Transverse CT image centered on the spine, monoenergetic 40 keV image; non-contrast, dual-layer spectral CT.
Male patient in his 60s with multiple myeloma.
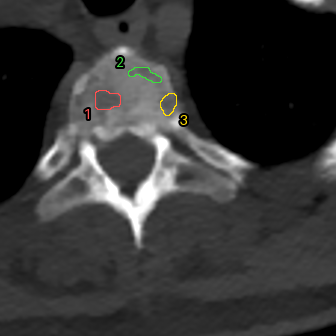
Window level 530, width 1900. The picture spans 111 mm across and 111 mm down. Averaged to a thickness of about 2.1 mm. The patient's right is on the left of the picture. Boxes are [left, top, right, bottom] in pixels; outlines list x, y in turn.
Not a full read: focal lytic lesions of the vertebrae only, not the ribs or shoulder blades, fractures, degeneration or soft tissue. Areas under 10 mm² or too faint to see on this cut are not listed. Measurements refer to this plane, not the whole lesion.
The slice lies in the thoracic spine.
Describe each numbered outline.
1. 8 x 6 mm focal osteolytic lesion, at [96, 91, 119, 108].
2. 11 x 4 mm focal osteolytic lesion, at [129, 68, 160, 81].
3. 7 x 5 mm focal osteolytic lesion, at [161, 94, 175, 114].